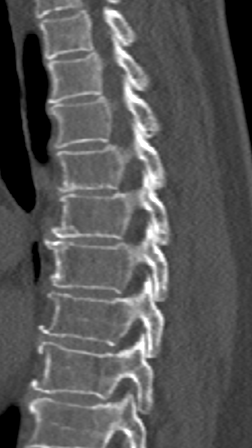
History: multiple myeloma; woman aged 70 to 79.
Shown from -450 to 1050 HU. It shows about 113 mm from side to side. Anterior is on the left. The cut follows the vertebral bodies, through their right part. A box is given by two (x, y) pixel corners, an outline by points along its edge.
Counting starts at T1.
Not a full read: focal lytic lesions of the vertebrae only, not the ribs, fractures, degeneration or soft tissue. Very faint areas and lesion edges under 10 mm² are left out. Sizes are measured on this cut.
Sagittal reconstruction of a spine CT, standard (polyenergetic) image; low-dose technique without contrast.
The image shows T1 to T10.
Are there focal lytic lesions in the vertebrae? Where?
| Finding | Size | Location |
|---|---|---|
| focal osteolytic lesion | 15 by 9 mm, mean about 80 HU | (72, 199)-(91, 231) |
| focal osteolytic lesion | 15 by 7 mm, mean about 50 HU | (66, 248)-(81, 280) |
| focal osteolytic lesion | 9 by 4 mm | (105, 303)-(120, 316) |
| focal osteolytic lesion | 8 by 4 mm | (93, 358)-(101, 374) |
| focal osteolytic lesion | 5 by 3 mm | (64, 411)-(71, 420) |